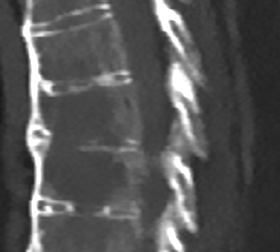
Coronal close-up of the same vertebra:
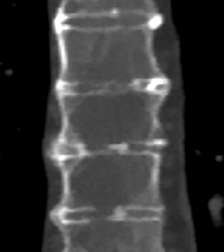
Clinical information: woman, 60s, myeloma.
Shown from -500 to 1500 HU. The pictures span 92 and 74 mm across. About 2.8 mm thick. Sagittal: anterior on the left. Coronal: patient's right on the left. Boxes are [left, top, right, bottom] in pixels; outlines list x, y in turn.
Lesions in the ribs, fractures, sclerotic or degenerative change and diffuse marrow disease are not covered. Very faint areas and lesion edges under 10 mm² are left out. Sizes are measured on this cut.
Two enlarged CT reformats of a vertebra, sagittal then coronal, 40 keV virtual monoenergetic image; unenhanced low-dose dual-energy scan.
Region: thoracic spine.
Centered on T7. Neighbors in view: T5, T6, T8 and T9.
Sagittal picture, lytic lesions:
Partly shown focal osteolytic lesion, at [57, 0, 76, 13]. Focal osteolytic lesion, 28 x 19 mm, in 2 parts (size of the first), outline [53, 148, 104, 151, 113, 162, 125, 168, 125, 183, 115, 187, 99, 205, 79, 205, 64, 199, 43, 176, 46, 155] and outline [96, 89, 105, 93, 111, 101, 108, 127, 113, 138, 102, 141, 96, 136, 56, 137, 41, 117, 41, 96, 63, 97]. Focal osteolytic lesion, partly shown, at [41, 217, 108, 251].
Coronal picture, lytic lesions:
5 x 3 mm focal osteolytic lesion, at [68, 2, 83, 11]. 25 x 16 mm focal osteolytic lesion, in 2 parts (size of the first), outline [126, 93, 134, 93, 144, 102, 144, 118, 133, 130, 132, 137, 121, 141, 83, 140, 79, 129, 70, 121, 76, 107, 86, 97, 114, 97] and outline [98, 155, 111, 157, 121, 169, 127, 199, 120, 205, 101, 209, 76, 202, 70, 179, 82, 169, 83, 160, 93, 159]. Partly shown focal osteolytic lesion, at [71, 221, 130, 251].